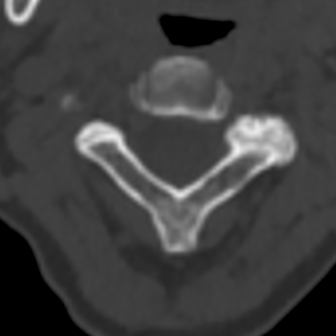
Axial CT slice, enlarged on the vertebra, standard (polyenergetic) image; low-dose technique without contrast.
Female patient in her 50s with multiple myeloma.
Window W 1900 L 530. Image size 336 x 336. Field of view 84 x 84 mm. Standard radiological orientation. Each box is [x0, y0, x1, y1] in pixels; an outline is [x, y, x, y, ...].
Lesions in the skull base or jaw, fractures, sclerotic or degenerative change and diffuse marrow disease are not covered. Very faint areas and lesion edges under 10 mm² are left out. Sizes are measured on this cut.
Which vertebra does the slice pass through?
Levels in the slice: C2 and C3.
Vertebra: [64, 56, 297, 251].
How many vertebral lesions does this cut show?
No lytic lesion is recorded on this cut.